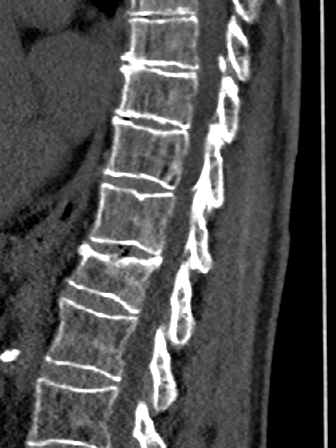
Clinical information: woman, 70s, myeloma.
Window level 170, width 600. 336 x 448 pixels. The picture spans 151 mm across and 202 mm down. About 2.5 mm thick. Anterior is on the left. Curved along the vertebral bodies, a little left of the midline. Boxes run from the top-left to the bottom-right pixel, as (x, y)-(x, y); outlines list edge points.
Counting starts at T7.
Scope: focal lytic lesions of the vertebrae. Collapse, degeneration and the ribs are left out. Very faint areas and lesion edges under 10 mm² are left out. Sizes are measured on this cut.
Sagittal CT reformat of the spine, standard (polyenergetic) image; low-dose technique without contrast.
Levels shown: T7 to L2.
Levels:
T7: (131, 0)-(258, 20)
T8: (123, 17)-(249, 78)
T9: (116, 60)-(240, 141)
T10: (104, 118)-(223, 208)
T11: (90, 184)-(210, 272)
T12: (69, 245)-(192, 345)
L1: (47, 299)-(177, 409)
L2: (28, 379)-(165, 447)
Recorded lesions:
11 x 3 mm focal lytic lesion, at (145, 32)-(152, 55). 8 x 3 mm focal lytic lesion, at (160, 163)-(168, 178). Focal lytic lesion, 5 x 3 mm, at (167, 142)-(174, 153). 5 x 4 mm focal lytic lesion, at (89, 268)-(97, 279). 6 x 3 mm focal lytic lesion, at (59, 408)-(66, 419). 7 x 6 mm focal lytic lesion, at (76, 427)-(89, 440).
Summary: six focal lytic lesions. The largest measures 11 x 3 mm.